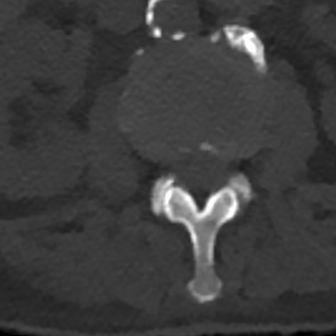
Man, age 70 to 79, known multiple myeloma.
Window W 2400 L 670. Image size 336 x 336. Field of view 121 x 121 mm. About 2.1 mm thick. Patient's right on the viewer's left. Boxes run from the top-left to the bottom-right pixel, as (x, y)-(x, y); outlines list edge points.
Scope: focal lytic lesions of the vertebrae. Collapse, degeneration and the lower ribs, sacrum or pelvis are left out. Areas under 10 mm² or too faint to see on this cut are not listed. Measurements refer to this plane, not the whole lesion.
Spine CT, axial close-up, 40 keV virtual monoenergetic image; low-dose, no contrast.
Region: lumbar spine.
Levels in the slice: L2 and L3.
Spine lesions on this image:
No lytic lesion was outlined on this cut.